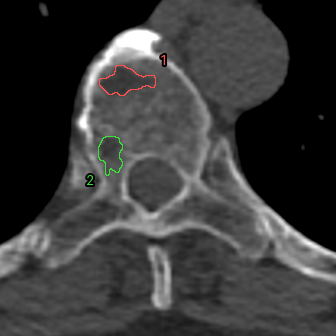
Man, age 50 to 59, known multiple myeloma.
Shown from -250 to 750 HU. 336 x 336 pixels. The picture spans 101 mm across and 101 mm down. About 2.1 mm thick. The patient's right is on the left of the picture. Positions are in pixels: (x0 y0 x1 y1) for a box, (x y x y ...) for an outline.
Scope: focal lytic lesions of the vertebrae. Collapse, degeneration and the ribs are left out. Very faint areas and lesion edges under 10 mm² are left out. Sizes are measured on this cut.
Spine CT, axial close-up, conventional reconstruction; low-dose, no contrast.
The slice lies in the thoracic spine.
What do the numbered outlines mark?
1. 1.6 x 0.8 cm focal lytic lesion, at (100 66 154 94).
2. 1.1 x 0.7 cm focal lytic lesion, at (99 137 121 174).